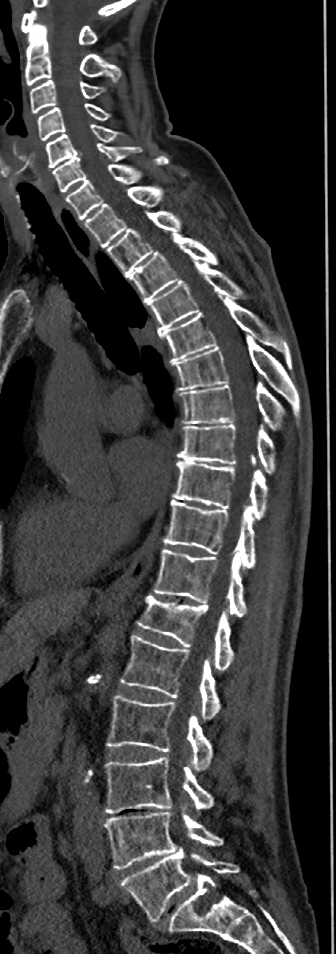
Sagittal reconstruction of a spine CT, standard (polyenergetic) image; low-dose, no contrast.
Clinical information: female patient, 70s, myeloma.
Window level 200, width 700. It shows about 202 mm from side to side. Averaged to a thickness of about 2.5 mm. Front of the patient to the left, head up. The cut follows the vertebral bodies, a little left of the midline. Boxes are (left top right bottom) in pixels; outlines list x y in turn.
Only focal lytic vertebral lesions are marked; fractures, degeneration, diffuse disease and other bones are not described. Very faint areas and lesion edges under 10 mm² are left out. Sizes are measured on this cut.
Levels shown: C1 to L5.
Vertebrae:
C1: (21 11 96 44); C2: (25 24 121 84); C3: (30 80 104 112); C4: (38 104 110 139); C5: (46 125 120 167); C6: (53 144 140 192); C7: (66 156 167 218); T1: (86 186 162 246); T2: (108 211 180 275); T3: (127 234 217 300); T4: (148 262 242 329); T5: (159 298 291 366); T6: (171 336 298 415); T7: (181 383 283 429); T8: (178 425 274 472); T9: (174 457 266 519); T10: (164 501 255 568); T11: (155 550 246 616); T12: (137 596 233 670); L1: (121 636 221 718); L2: (107 696 211 770); L3: (105 757 213 811); L4: (105 813 222 868); L5: (122 850 237 921)
Spine lesions on this image:
| Finding | Size | Location |
|---|---|---|
| focal osteolytic lesion | 15 x 6 mm | (114 246 130 267) |
| focal osteolytic lesion | 11 x 4 mm | (128 234 141 248) |
| focal osteolytic lesion | 13 x 4 mm | (139 274 150 293) |
| focal osteolytic lesion | 9 x 3 mm | (191 248 204 255) |
| focal osteolytic lesion | 6 x 4 mm | (163 312 169 322) |
| focal osteolytic lesion | 7 x 4 mm | (199 363 205 374) |
| focal osteolytic lesion | 15 x 4 mm | (212 352 222 376) |
| focal osteolytic lesion | 11 x 3 mm | (195 434 199 451) |
| focal osteolytic lesion | 4 x 3 mm | (212 522 217 527) |
| focal osteolytic lesion | 10 x 6 mm | (153 609 166 622) |
| focal osteolytic lesion | 7 x 6 mm | (143 732 153 742) |
| focal osteolytic lesion | 6 x 3 mm | (112 770 117 778) |
| focal osteolytic lesion | 17 x 8 mm | (151 765 163 792) |